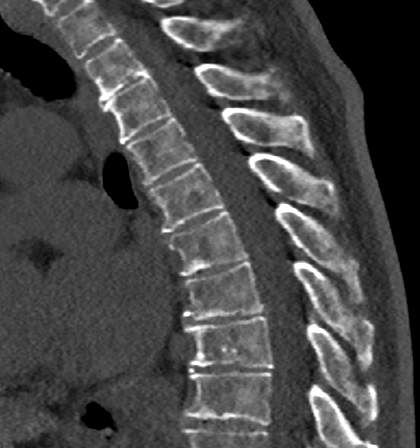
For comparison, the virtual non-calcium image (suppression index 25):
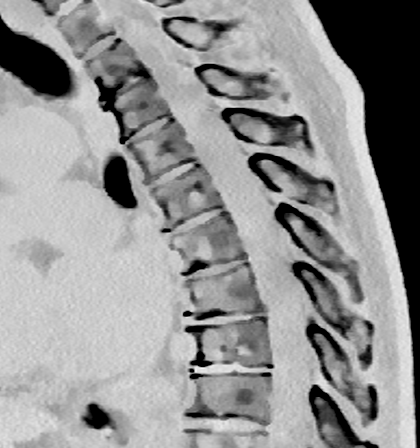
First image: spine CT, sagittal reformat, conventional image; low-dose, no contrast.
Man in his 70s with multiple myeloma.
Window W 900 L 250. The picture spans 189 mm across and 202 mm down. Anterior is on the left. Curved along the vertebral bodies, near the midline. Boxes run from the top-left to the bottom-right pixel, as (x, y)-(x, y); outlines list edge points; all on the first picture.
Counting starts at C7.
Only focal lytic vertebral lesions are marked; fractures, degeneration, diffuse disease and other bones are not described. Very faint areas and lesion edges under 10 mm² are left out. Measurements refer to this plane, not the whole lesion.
Levels shown: C7 to T10.
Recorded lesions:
0.6 x 0.4 cm osteolytic lesion, at (73, 41)-(85, 49).
1.2 x 0.4 cm osteolytic lesion, at (114, 57)-(139, 69).
0.7 x 0.4 cm osteolytic lesion, at (125, 114)-(137, 127).
1.0 x 0.4 cm osteolytic lesion, at (143, 140)-(154, 160).
0.8 x 0.4 cm osteolytic lesion, at (168, 201)-(182, 216).
0.8 x 0.7 cm osteolytic lesion, at (190, 192)-(204, 206).
0.5 x 0.4 cm osteolytic lesion, at (175, 238)-(183, 247).
1.0 x 0.6 cm osteolytic lesion, at (197, 237)-(211, 259).
1.3 x 0.7 cm osteolytic lesion, at (203, 332)-(221, 359).
Partly shown osteolytic lesion, at (235, 436)-(250, 447).